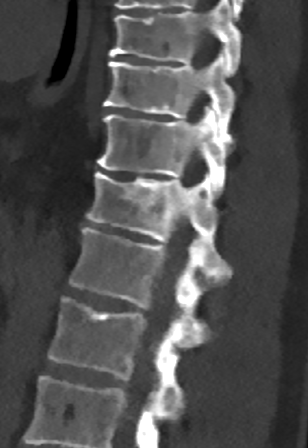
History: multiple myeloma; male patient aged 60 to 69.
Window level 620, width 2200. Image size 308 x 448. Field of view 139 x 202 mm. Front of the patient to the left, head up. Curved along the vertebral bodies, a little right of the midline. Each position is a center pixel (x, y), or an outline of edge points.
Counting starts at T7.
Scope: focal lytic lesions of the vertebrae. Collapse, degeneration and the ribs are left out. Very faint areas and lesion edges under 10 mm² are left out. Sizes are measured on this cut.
Spine CT, sagittal reformat, virtual monoenergetic reconstruction at 40 keV; unenhanced low-dose dual-energy scan.
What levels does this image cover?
Vertebrae in view: T7 to L2.
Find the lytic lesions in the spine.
- Osteolytic lesion, 4 x 3 mm, at center (165, 47).
- Osteolytic lesion, 11 x 6 mm, at center (143, 145).
- Osteolytic lesion, 5 x 2 mm, at center (177, 156).
- Osteolytic lesion, 10 x 5 mm, at center (68, 414).